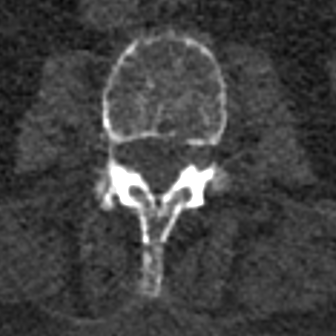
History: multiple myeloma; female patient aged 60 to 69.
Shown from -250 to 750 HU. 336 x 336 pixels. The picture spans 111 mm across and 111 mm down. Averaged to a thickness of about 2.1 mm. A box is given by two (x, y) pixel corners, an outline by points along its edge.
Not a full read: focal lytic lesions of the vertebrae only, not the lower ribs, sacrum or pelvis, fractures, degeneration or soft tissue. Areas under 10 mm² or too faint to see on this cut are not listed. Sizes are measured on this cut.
Spine CT, axial close-up, conventional image; unenhanced low-dose dual-energy scan.
Lumbar spine.
The slice passes through L3.
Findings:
24 x 11 mm focal lytic lesion, in 2 parts (size of the first), (140, 41)-(211, 78) and (202, 82)-(214, 94).
15 x 10 mm focal lytic lesion, at (158, 106)-(201, 135).